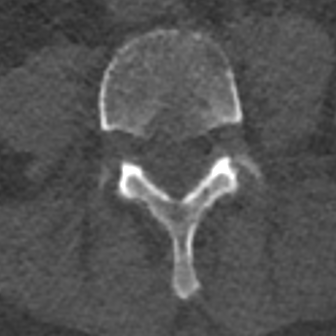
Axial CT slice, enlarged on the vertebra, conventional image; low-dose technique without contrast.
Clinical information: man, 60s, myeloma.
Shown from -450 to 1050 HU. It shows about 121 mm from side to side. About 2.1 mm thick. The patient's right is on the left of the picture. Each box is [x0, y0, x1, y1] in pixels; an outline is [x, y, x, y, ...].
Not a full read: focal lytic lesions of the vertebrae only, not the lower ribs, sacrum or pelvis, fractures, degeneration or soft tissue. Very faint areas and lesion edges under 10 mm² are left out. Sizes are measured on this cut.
Lumbar spine.
Vertebra: [98, 30, 241, 299].
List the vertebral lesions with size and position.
[{"label": "focal lytic lesion", "size": "23 x 15 mm", "location": "[144, 92, 192, 137]", "density": "attenuation near 50 HU"},
{"label": "focal lytic lesion", "size": "9 x 5 mm", "location": "[204, 47, 224, 67]"}]